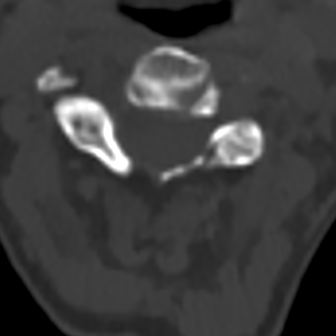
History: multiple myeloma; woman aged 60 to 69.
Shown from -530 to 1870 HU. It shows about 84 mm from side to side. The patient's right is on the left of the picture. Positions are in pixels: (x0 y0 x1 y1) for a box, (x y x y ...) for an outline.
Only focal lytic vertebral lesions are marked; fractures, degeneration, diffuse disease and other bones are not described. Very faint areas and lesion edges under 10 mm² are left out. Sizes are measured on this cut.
Spine CT, axial close-up, monoenergetic 40 keV image; non-contrast, dual-layer spectral CT.
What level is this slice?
The slice cuts parts of C2 and C3.
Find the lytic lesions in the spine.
No focal lytic lesion is marked on this image.